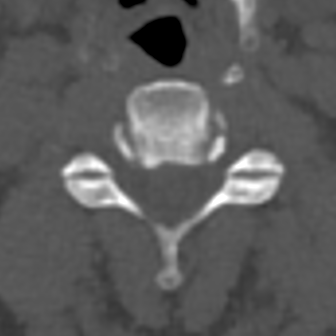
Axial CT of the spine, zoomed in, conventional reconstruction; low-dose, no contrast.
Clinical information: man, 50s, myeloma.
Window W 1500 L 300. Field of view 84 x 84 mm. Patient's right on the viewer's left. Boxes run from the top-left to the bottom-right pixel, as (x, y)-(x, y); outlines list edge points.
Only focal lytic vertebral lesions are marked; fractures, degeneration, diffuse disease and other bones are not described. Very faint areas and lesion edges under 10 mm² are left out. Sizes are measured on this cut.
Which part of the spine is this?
Cervical spine.
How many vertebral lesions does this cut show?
No lytic lesion is recorded on this cut.